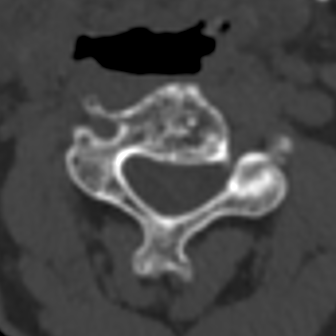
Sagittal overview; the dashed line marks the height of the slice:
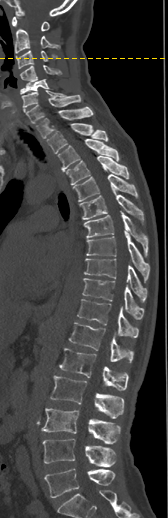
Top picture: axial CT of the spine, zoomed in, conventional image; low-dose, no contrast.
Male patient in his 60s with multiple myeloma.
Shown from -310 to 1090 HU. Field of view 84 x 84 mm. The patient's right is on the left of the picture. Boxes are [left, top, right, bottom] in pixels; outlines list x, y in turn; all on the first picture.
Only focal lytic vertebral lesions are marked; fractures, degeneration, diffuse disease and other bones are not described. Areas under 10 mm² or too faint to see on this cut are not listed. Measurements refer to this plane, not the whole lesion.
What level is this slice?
This is C3.
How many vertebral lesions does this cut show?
One focal osteolytic lesion.
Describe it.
10 by 4 mm focal osteolytic lesion, outline [202, 110, 213, 119, 213, 123, 198, 132, 198, 143, 185, 144, 184, 139, 198, 124].